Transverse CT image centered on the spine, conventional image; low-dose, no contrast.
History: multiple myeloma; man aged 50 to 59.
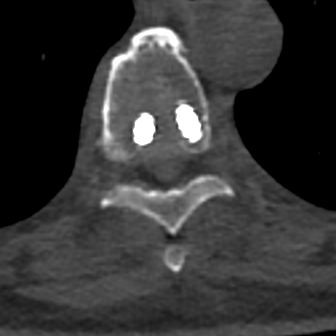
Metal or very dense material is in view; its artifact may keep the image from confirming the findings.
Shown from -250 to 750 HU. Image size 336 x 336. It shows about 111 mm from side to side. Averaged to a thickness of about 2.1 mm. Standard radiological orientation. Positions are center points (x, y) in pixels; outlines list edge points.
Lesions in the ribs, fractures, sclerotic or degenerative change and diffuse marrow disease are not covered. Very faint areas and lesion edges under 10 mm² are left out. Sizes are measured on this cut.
Thoracic spine.
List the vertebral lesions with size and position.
No lytic lesion is recorded on this cut.